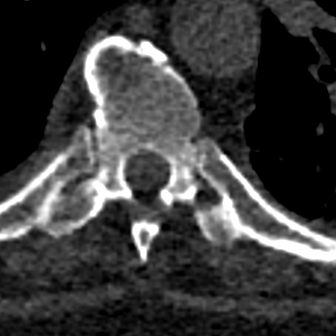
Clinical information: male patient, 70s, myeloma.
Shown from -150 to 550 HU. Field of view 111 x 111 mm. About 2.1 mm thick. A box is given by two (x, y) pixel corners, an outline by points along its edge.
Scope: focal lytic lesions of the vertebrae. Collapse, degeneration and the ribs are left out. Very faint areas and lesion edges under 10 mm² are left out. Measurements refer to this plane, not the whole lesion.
Transverse CT image centered on the spine, conventional image; low-dose, no contrast.
The slice lies in the thoracic spine.
Lesions:
- 1.8 x 1.4 cm focal lytic lesion, at (97, 48)-(150, 92); mean about 40 HU.